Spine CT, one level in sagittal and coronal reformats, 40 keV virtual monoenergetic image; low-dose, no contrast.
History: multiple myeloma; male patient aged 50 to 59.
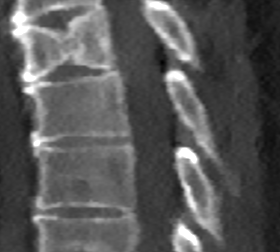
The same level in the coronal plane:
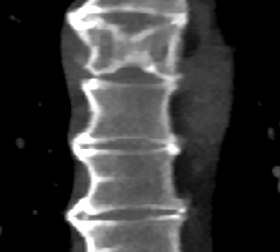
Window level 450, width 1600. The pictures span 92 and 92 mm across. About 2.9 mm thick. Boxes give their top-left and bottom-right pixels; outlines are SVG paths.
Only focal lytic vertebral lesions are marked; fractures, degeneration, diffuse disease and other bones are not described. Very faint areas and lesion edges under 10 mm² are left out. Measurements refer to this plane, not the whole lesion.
Thoracic spine.
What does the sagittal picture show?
| Label | Size on this cut | Position |
|---|---|---|
| osteolytic lesion | 9 by 4 mm | x1=33 y1=42 x2=44 y2=68 |
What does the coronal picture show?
| Finding | Size | Location |
|---|---|---|
| osteolytic lesion | 11 by 5 mm | x1=95 y1=35 x2=112 y2=68 |
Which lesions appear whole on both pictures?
The lesion at x1=33 y1=42 x2=44 y2=68 (sagittal) is the one at x1=95 y1=35 x2=112 y2=68 (coronal): 4 mm front to back, 6 mm side to side, 11 mm tall.